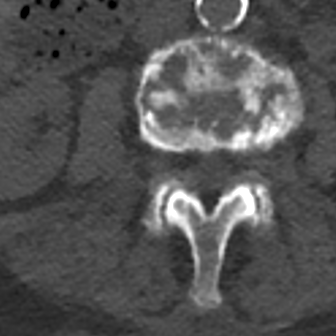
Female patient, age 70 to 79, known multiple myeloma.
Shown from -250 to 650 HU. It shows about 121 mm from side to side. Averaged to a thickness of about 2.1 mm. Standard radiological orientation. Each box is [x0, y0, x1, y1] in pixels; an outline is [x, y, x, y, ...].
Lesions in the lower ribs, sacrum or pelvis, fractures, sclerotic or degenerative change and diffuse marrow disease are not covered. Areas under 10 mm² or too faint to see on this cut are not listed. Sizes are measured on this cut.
Spine CT, axial close-up, monoenergetic 80 keV image; non-contrast, dual-layer spectral CT.
Region: lumbar spine.
The slice cuts parts of L3 and L4.
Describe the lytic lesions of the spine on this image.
- 21 mm focal lytic lesion, in 4 parts (size of the first), [189, 91, 245, 139], outline [172, 56, 185, 57, 185, 71, 180, 76, 180, 80, 159, 80, 160, 90, 152, 90, 146, 94, 146, 84, 149, 81, 159, 80, 159, 74, 165, 69, 165, 62], [219, 54, 250, 77] and [158, 105, 181, 127].
- 14 mm focal lytic lesion, at [198, 234, 215, 271].